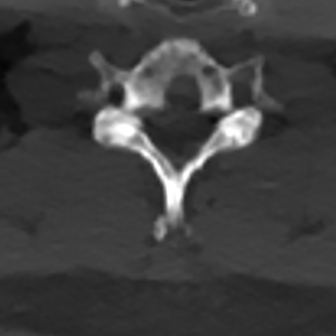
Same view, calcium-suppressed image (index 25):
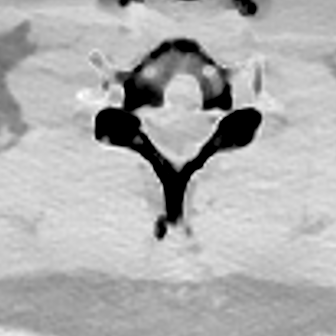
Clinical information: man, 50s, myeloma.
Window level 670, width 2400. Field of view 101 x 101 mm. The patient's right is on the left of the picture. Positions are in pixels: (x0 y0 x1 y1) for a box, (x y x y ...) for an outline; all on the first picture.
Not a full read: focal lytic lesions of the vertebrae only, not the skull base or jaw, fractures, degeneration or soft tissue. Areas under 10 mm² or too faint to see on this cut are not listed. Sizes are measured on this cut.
First image: axial CT of the spine, zoomed in, virtual monoenergetic reconstruction at 40 keV; unenhanced low-dose dual-energy scan.
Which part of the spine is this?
Region: cervical spine.
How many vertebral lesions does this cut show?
One focal osteolytic lesion.
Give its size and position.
- Focal osteolytic lesion, 12 mm, at (164 75 199 110).